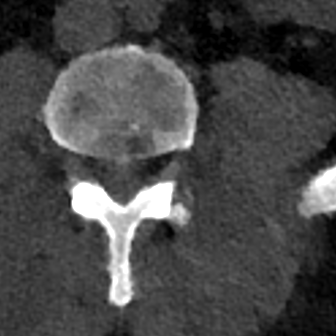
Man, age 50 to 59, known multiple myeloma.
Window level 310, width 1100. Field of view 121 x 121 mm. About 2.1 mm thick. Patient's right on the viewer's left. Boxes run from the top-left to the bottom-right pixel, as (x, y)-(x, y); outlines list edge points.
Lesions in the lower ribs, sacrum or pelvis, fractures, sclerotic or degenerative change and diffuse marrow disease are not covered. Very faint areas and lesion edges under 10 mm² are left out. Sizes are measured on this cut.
Axial CT of the spine, zoomed in, virtual monoenergetic reconstruction at 40 keV; unenhanced low-dose dual-energy scan.
The slice lies in the lumbar spine.
The vertebra's cross-section is at (44, 45)-(198, 305).
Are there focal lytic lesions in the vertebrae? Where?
No focal lytic lesion is marked on this image.